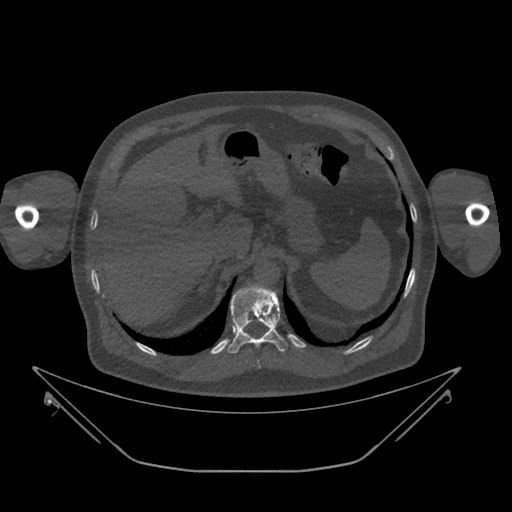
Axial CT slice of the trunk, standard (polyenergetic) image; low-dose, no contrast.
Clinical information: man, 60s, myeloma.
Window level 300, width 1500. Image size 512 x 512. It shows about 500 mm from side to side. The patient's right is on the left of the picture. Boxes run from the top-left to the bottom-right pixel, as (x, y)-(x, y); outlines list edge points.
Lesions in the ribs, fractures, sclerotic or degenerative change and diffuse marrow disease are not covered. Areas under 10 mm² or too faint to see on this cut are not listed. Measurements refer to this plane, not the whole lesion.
The slice lies in the thoracic spine.
Vertebra: (227, 287)-(287, 352).
Recorded lesions:
| Label | Size on this cut | Position |
|---|---|---|
| focal osteolytic lesion | 10 mm | seen as 2 separate areas, of which the first was measured, (248, 311)-(256, 319) and (268, 306)-(276, 317) |